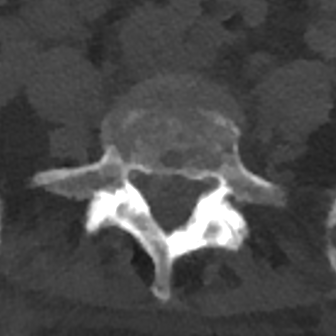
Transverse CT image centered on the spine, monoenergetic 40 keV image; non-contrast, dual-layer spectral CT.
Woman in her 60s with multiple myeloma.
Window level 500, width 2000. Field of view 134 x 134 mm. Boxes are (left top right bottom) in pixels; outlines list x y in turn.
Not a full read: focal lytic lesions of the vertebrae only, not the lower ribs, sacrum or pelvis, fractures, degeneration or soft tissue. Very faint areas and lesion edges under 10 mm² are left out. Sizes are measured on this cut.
Region: lumbar spine.
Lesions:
| Finding | Size | Location |
|---|---|---|
| lytic lesion | 10 by 7 mm | outline (168 150 175 150 183 155 183 163 178 168 166 166 161 162 160 156) |